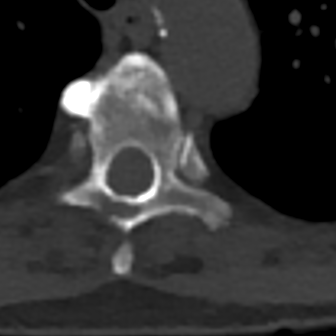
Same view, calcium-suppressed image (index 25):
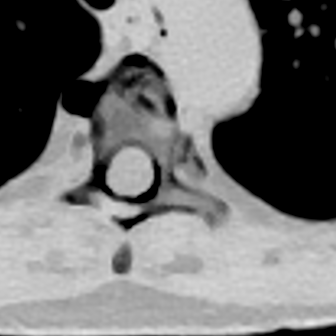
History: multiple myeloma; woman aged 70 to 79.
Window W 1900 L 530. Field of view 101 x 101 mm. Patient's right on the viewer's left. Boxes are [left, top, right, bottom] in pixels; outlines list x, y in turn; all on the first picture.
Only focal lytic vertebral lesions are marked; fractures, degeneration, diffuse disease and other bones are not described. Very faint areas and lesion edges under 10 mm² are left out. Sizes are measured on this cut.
First image: axial CT slice, enlarged on the vertebra, 40 keV virtual monoenergetic image; low-dose technique without contrast.
Thoracic spine.
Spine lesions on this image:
[{"label": "focal lytic lesion", "size": "12 by 5 mm", "location": "[99, 196, 137, 217]"}]